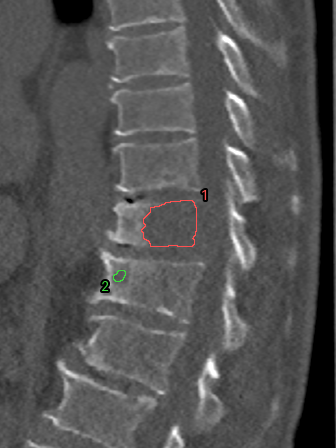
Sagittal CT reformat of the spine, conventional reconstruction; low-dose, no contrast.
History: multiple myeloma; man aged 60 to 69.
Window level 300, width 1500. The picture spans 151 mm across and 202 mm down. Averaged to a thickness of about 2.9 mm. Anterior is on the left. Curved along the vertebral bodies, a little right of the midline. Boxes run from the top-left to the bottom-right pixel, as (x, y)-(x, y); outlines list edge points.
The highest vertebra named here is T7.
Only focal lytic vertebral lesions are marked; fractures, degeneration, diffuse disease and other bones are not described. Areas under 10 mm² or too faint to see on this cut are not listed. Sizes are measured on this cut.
The image shows T7 to L2.
Vertebrae:
T7: (107, 0)-(284, 62); T8: (107, 26)-(256, 94); T9: (112, 83)-(295, 168); T10: (114, 138)-(298, 212); T11: (106, 190)-(293, 269); T12: (88, 249)-(247, 349); L1: (77, 316)-(278, 429); L2: (44, 360)-(184, 447)
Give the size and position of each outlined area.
1. 27 by 20 mm focal lytic lesion, outline (181, 201) (191, 201) (195, 208) (195, 230) (191, 238) (193, 243) (151, 245) (142, 230) (146, 226) (144, 219) (151, 212) (151, 208); mean about 40 HU.
2. 6 by 3 mm focal lytic lesion, at (114, 271)-(124, 280).